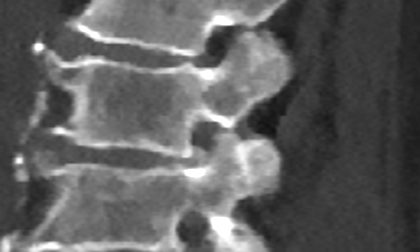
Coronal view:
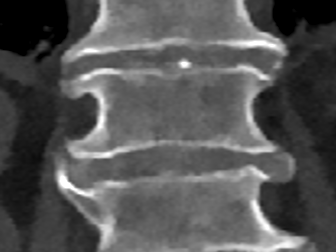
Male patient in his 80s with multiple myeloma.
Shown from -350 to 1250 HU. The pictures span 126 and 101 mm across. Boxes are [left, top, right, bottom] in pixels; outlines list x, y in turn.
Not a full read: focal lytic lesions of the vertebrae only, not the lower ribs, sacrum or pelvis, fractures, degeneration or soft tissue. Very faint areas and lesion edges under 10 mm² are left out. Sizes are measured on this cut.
Two enlarged CT reformats of a vertebra, sagittal then coronal, monoenergetic 40 keV image; non-contrast, dual-layer spectral CT.
Thoracic and lumbar spine.
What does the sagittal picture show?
No focal lytic lesion is marked on this image.
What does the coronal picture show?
No lytic lesion is recorded on this cut.